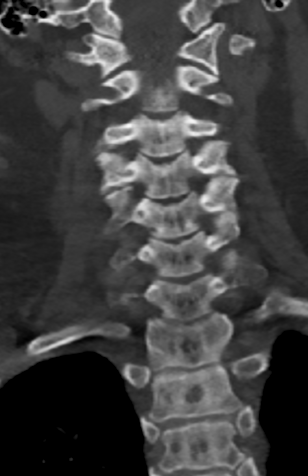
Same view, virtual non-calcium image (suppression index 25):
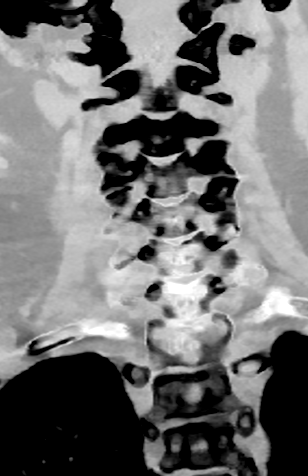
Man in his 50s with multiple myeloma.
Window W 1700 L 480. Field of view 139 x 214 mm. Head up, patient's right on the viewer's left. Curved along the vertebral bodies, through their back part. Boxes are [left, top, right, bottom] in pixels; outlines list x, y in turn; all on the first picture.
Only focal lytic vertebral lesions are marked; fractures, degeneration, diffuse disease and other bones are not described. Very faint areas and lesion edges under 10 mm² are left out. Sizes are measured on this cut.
Top picture: coronal reconstruction of a spine CT, standard (polyenergetic) image; low-dose, no contrast.
The image shows C1 to T3.
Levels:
C1: [67, 23, 254, 76]
C2: [82, 66, 232, 110]
C3: [99, 112, 222, 156]
C4: [97, 140, 235, 199]
C5: [105, 177, 238, 237]
C6: [111, 213, 239, 276]
C7: [108, 251, 265, 318]
T1: [147, 313, 232, 370]
T2: [149, 366, 241, 421]
T3: [158, 421, 243, 472]
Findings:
Osteolytic lesion, 4 by 3 mm, at [171, 444, 178, 451].
Summary: one osteolytic lesion.